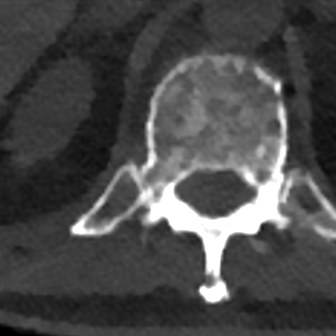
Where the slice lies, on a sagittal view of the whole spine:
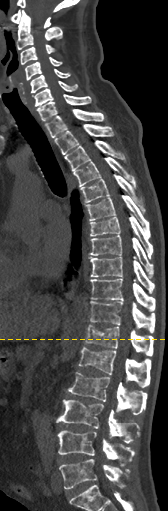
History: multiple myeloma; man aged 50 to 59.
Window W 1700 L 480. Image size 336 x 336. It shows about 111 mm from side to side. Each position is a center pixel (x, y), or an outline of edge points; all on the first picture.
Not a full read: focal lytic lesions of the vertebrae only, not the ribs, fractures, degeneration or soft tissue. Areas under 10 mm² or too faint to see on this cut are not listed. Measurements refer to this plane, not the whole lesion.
First image: axial CT of the spine, zoomed in, 40 keV virtual monoenergetic image; low-dose, no contrast.
This is T12.
Recorded lesions:
10 x 8 mm focal lytic lesion, at center (169, 145).
9 x 6 mm focal lytic lesion, at center (246, 79).